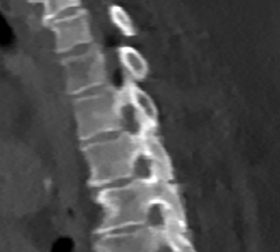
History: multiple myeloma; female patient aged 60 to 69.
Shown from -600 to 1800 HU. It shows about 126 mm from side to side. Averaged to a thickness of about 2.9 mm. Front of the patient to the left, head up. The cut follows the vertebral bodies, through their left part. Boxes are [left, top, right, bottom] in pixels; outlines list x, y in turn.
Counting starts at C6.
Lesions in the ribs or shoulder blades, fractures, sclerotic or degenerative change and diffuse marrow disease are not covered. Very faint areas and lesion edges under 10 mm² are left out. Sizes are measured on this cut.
Sagittal CT reformat of the spine, 40 keV virtual monoenergetic image; unenhanced low-dose dual-energy scan.
Levels shown: C6 to T5.
Findings:
| Label | Size on this cut | Position |
|---|---|---|
| focal lytic lesion | 10 mm | [69, 62, 87, 77] |